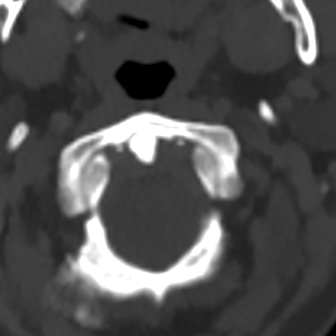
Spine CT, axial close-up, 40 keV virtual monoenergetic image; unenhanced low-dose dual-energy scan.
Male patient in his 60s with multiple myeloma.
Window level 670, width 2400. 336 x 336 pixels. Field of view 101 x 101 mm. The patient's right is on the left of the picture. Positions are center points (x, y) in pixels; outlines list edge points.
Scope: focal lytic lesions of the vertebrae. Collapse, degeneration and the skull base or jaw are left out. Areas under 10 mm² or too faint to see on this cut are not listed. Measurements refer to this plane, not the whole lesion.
Levels in the slice: C1 and C2.
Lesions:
No lytic lesion is recorded on this cut.